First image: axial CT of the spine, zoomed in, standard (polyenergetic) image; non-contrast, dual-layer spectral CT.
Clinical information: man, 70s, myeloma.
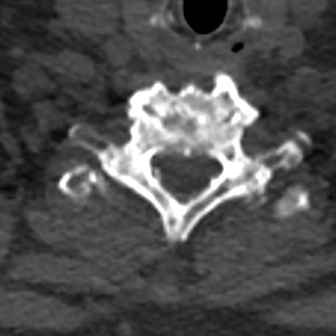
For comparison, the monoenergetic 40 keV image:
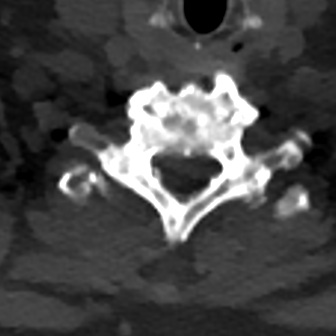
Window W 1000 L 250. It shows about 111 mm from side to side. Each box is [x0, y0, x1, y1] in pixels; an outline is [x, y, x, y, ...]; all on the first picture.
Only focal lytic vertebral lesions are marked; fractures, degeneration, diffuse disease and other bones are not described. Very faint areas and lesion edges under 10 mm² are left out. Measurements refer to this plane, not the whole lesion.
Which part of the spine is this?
Region: cervical and thoracic spine.
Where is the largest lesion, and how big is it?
No lytic lesion is recorded on this cut.